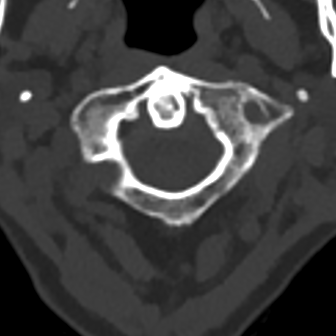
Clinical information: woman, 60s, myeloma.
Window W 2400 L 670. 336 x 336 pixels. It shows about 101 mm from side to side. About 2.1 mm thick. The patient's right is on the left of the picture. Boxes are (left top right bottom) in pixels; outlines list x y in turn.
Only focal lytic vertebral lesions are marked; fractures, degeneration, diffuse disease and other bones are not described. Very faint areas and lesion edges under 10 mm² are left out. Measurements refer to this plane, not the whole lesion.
Axial CT of the spine, zoomed in, monoenergetic 40 keV image; non-contrast, dual-layer spectral CT.
The slice cuts parts of C1 and C2.
C1 lies at (70 66 293 225).
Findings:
No lytic lesion was outlined on this cut.